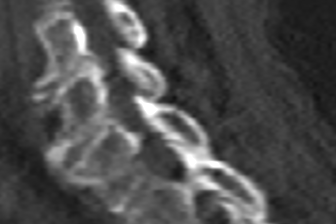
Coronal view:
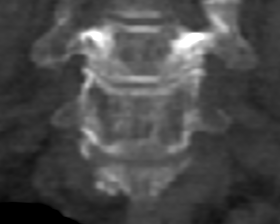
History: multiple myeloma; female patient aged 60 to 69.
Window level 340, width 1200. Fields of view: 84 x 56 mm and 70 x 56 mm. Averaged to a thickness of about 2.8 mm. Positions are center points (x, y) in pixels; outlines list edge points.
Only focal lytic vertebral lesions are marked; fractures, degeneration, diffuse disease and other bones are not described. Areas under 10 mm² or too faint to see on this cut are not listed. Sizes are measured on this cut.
Spine CT, one level in sagittal and coronal reformats, standard (polyenergetic) image; low-dose, no contrast.
The pictures show the cervical and thoracic spine.
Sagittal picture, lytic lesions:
10 by 5 mm osteolytic lesion, outline (76, 82) (81, 84) (85, 99) (92, 105) (92, 115) (81, 123) (71, 111) (71, 88).
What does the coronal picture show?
Osteolytic lesion, 14 by 4 mm, outline (91, 88) (101, 88) (107, 98) (111, 109) (111, 129) (116, 136) (111, 141) (104, 138) (96, 103) (89, 95). Osteolytic lesion, 9 by 4 mm, outline (176, 108) (182, 111) (179, 116) (182, 129) (167, 140) (161, 133) (169, 115).
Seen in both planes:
The lesion at center (81, 102) (sagittal) is the one at center (102, 114) (coronal): 5 mm front to back, 7 mm side to side, 13 mm tall.